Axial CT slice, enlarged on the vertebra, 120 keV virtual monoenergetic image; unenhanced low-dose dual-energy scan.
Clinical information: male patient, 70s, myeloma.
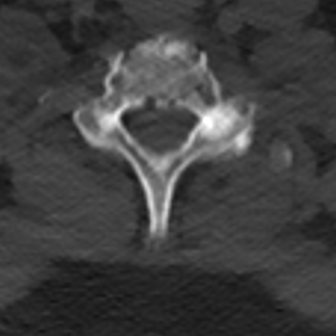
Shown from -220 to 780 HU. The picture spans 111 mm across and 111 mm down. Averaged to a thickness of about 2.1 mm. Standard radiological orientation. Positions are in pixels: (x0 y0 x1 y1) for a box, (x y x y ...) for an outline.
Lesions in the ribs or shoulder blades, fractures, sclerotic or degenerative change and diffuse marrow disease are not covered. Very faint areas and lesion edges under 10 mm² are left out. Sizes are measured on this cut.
Region: cervical and thoracic spine.
Lesions:
Lytic lesion, 5 by 4 mm, at (144 96 155 110). 7 by 4 mm lytic lesion, at (196 87 211 104).
In all, two lytic lesions on this image. Largest: 7 by 4 mm.